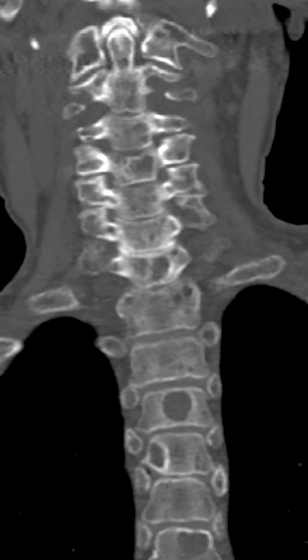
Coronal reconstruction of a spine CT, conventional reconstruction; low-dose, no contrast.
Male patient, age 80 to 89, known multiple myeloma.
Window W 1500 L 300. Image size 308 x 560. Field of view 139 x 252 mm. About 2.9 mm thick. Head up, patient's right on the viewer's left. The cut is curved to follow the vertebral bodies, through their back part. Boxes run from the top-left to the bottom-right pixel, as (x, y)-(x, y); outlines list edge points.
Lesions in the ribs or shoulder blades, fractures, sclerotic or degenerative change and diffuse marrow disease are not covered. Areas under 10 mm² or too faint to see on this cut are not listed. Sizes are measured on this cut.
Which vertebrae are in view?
Vertebrae in view: C1 to T6.
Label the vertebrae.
C1: (70, 16)-(217, 80)
C2: (64, 27)-(197, 117)
C3: (74, 110)-(190, 148)
C4: (73, 134)-(195, 184)
C5: (75, 164)-(205, 218)
C6: (79, 195)-(214, 251)
C7: (74, 241)-(225, 288)
T1: (116, 280)-(199, 334)
T2: (131, 336)-(208, 385)
T3: (137, 387)-(212, 432)
T4: (142, 433)-(212, 474)
T5: (142, 478)-(214, 523)
T6: (148, 528)-(221, 559)
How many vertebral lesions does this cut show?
Nine osteolytic lesions.
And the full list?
Osteolytic lesion, 12 x 8 mm, at (79, 40)-(97, 64).
Osteolytic lesion, 7 x 4 mm, at (137, 159)-(149, 169).
Osteolytic lesion, 11 x 7 mm, at (153, 257)-(167, 279).
Osteolytic lesion, 6 x 4 mm, seen as 2 separate areas, of which the first was measured, (183, 285)-(191, 296) and (172, 294)-(181, 302).
Osteolytic lesion, 14 x 12 mm, at (163, 392)-(191, 419).
Osteolytic lesion, 10 x 5 mm, at (150, 445)-(162, 466).
Osteolytic lesion, 8 x 5 mm, at (196, 456)-(208, 470).
Osteolytic lesion, 5 x 3 mm, at (146, 508)-(152, 518).
Osteolytic lesion, 14 x 11 mm, at (177, 532)-(206, 557).